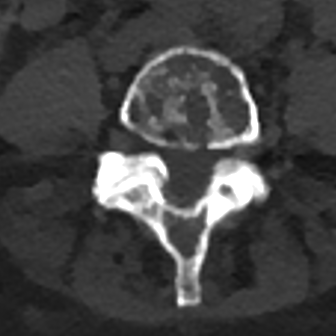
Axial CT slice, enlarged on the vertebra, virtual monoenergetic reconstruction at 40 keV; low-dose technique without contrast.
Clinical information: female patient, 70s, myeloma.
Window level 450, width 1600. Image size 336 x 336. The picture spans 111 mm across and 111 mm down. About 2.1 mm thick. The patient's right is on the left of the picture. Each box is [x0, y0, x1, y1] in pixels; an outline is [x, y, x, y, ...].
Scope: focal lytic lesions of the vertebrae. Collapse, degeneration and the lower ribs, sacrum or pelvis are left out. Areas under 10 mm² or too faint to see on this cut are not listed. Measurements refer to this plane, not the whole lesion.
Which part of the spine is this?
Region: lumbar spine.
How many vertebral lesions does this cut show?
Two focal osteolytic lesions.
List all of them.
35 mm focal osteolytic lesion, in 3 parts (size of the first), outline [177, 54, 204, 57, 230, 70, 239, 82, 239, 93, 248, 106, 248, 122, 241, 133, 235, 133, 225, 123, 216, 104, 216, 85, 210, 73, 194, 66, 182, 79, 170, 77, 166, 81, 165, 93, 156, 94, 162, 100, 162, 117, 148, 114, 145, 95, 154, 90, 151, 80, 164, 75, 168, 71, 164, 63], outline [177, 87, 186, 90, 197, 88, 206, 99, 209, 108, 206, 125, 209, 132, 205, 145, 199, 142, 188, 142, 179, 131, 175, 139, 167, 139, 160, 135, 168, 128, 176, 128, 187, 122, 186, 114, 178, 111, 185, 96, 175, 96] and [128, 99, 144, 121].
16 mm focal osteolytic lesion, outline [171, 214, 182, 220, 191, 217, 203, 218, 203, 227, 191, 257, 184, 257, 169, 238, 171, 222, 169, 215].